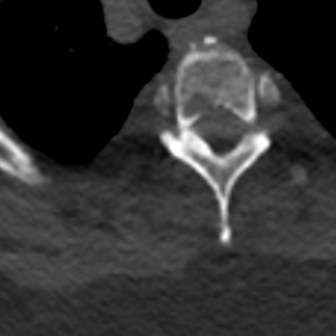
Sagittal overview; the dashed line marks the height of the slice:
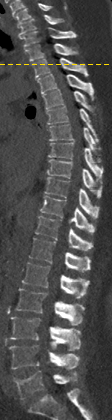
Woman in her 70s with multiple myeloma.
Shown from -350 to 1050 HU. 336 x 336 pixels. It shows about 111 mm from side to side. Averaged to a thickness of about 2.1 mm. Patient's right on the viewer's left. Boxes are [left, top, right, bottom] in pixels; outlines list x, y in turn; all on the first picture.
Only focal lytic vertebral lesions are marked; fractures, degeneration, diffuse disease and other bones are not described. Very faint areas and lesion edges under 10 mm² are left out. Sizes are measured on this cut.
Top picture: axial CT of the spine, zoomed in, conventional reconstruction; low-dose, no contrast.
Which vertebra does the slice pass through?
This is T2.
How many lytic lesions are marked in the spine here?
One lytic lesion.
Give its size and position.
9 x 6 mm lytic lesion, at [185, 93, 212, 113].